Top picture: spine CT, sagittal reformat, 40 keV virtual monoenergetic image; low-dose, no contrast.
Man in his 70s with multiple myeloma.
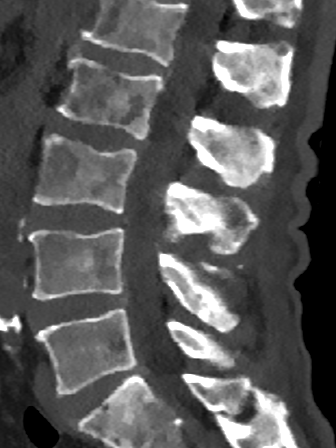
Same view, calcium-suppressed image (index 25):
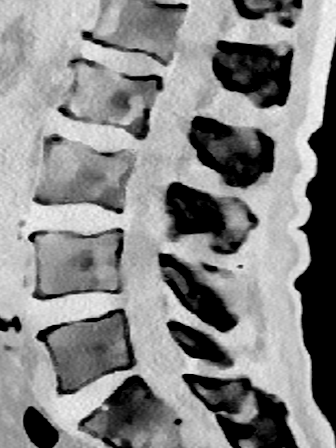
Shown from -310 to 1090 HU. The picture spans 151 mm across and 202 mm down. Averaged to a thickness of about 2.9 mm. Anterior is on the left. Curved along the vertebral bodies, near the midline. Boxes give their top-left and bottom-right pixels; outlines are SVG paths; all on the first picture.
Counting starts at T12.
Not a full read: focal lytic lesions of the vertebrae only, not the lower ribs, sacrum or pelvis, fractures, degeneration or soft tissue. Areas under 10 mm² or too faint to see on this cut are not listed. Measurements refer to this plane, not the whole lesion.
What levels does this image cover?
The image shows T12 to L5.
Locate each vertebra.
T12: x1=234 y1=0 x2=300 y2=26; L1: x1=86 y1=0 x2=292 y2=106; L2: x1=58 y1=32 x2=273 y2=187; L3: x1=33 y1=136 x2=257 y2=253; L4: x1=28 y1=228 x2=238 y2=330; L5: x1=36 y1=309 x2=233 y2=393
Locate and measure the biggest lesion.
Osteolytic lesion, 16 by 7 mm, outline M113 6L118 8V17L115 19L116 27L112 32L98 35V31L109 19L108 11Z.